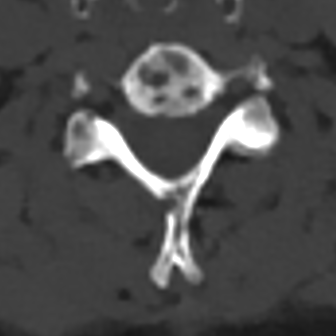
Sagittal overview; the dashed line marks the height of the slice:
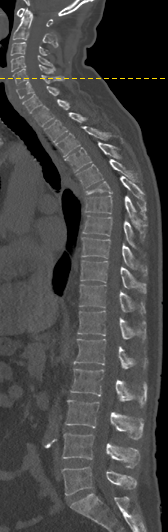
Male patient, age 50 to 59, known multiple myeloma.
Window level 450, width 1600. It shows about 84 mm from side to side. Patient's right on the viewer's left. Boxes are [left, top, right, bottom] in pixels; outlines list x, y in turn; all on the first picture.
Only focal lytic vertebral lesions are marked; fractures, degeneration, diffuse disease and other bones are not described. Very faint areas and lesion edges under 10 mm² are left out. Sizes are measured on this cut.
Top picture: axial CT of the spine, zoomed in, 40 keV virtual monoenergetic image; unenhanced low-dose dual-energy scan.
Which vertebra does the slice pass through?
The slice cuts parts of C5 and C6.
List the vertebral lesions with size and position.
- 7 by 4 mm focal lytic lesion, at [142, 70, 168, 85].
- 5 by 3 mm focal lytic lesion, at [169, 55, 184, 73].